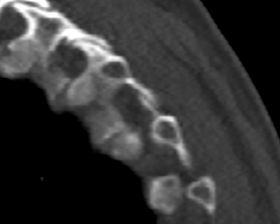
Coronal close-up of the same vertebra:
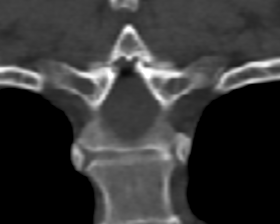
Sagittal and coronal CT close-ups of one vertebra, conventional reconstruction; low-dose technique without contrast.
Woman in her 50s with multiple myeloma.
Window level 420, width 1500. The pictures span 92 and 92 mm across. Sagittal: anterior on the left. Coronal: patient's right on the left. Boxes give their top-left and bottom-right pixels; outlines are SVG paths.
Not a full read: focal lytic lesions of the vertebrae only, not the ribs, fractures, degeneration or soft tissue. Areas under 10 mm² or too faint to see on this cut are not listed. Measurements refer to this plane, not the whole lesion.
Region: thoracic spine.
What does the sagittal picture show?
Osteolytic lesion, 6 mm, at x1=103 y1=64 x2=122 y2=77.
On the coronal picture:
7 mm osteolytic lesion, at x1=73 y1=78 x2=93 y2=93.
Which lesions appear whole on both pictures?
Sagittal x1=103 y1=64 x2=122 y2=77 matches coronal x1=73 y1=78 x2=93 y2=93.